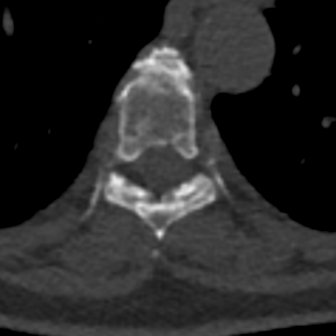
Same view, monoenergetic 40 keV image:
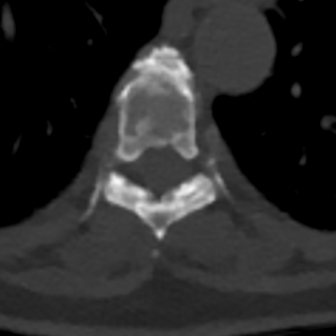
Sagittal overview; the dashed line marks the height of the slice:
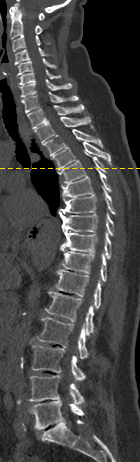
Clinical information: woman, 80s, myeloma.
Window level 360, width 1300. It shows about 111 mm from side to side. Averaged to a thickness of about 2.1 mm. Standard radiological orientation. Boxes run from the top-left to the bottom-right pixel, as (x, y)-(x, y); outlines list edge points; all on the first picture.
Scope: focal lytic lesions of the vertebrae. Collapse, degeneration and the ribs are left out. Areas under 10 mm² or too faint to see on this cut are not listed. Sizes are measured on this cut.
First image: transverse CT image centered on the spine, standard (polyenergetic) image; low-dose technique without contrast.
Levels in the slice: T5, T6 and T7.
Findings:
No focal lytic lesion is marked on this image.